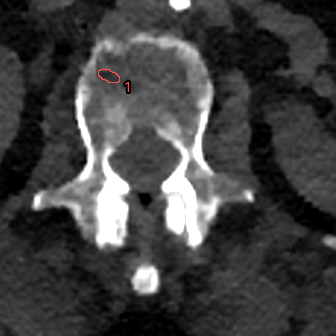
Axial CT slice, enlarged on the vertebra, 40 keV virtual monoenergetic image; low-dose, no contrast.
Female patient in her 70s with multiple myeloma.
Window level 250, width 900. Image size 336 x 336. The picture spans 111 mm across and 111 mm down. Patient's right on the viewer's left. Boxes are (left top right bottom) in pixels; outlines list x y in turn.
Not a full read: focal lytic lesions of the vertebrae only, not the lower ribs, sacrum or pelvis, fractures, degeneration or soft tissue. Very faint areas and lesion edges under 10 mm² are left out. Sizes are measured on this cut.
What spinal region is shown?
The slice lies in the thoracic and lumbar spine.
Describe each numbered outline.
1. Osteolytic lesion, 7 by 3 mm, at (99 70 118 81).